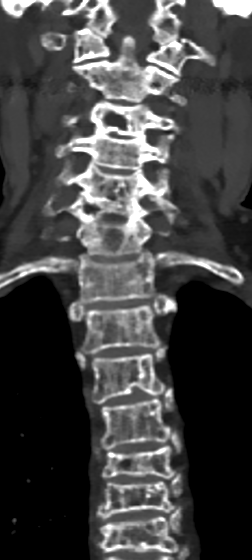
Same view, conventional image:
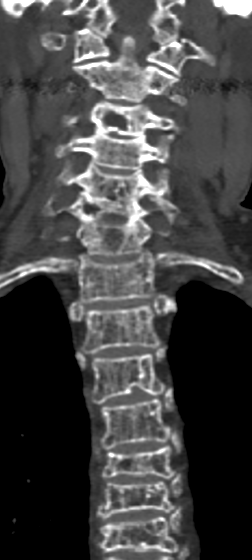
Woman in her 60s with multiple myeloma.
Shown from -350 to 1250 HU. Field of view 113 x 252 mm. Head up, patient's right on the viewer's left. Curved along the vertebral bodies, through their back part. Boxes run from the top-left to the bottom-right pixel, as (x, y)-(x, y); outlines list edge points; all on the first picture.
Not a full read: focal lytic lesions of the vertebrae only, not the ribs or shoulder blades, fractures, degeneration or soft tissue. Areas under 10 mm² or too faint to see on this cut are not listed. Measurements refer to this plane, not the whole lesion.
First image: coronal reconstruction of a spine CT, monoenergetic 40 keV image; non-contrast, dual-layer spectral CT.
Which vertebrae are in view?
Levels shown: C1 to T7.
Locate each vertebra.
C1: (40, 30)-(214, 75); C2: (68, 58)-(186, 104); C3: (63, 100)-(179, 135); C4: (55, 131)-(173, 169); C5: (56, 163)-(169, 202); C6: (44, 190)-(167, 220); C7: (46, 203)-(175, 255); T1: (79, 253)-(154, 302); T2: (83, 306)-(158, 353); T3: (92, 355)-(164, 403); T4: (101, 399)-(169, 448); T5: (103, 446)-(173, 477); T6: (98, 483)-(171, 518); T7: (100, 518)-(177, 551)
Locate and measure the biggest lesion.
Lytic lesion, 2.3 x 1.0 cm, outline (147, 525) (152, 525) (154, 527) (154, 535) (156, 537) (161, 537) (164, 541) (169, 541) (171, 546) (167, 547) (164, 542) (158, 541) (154, 543) (148, 543) (147, 541) (133, 543) (129, 537) (122, 535) (124, 530) (129, 529) (142, 529) (146, 531) (148, 529) (146, 527).
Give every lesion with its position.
Lytic lesion, 1.1 x 0.7 cm, at (104, 111)-(125, 129).
Lytic lesion, 0.8 x 0.4 cm, at (107, 182)-(116, 199).
Lytic lesion, 0.8 x 0.4 cm, at (83, 202)-(99, 212).
Lytic lesion, 1.1 x 0.8 cm, at (104, 230)-(121, 251).
Lytic lesion, 1.0 x 0.5 cm, at (103, 324)-(114, 343).
Lytic lesion, 1.2 x 0.9 cm, seen as 2 separate areas, of which the first was measured, (111, 363)-(136, 384) and (97, 370)-(106, 393).
Lytic lesion, 1.4 x 0.7 cm, at (139, 416)-(163, 436).
Lytic lesion, 0.7 x 0.5 cm, at (118, 459)-(132, 470).
Lytic lesion, 0.8 x 0.7 cm, at (149, 455)-(164, 471).
Lytic lesion, 1.4 x 0.5 cm, seen as 2 separate areas, of which the first was measured, (129, 493)-(160, 504) and (111, 489)-(120, 507).
Lytic lesion, 2.3 x 1.0 cm, outline (147, 525) (152, 525) (154, 527) (154, 535) (156, 537) (161, 537) (164, 541) (169, 541) (171, 546) (167, 547) (164, 542) (158, 541) (154, 543) (148, 543) (147, 541) (133, 543) (129, 537) (122, 535) (124, 530) (129, 529) (142, 529) (146, 531) (148, 529) (146, 527).